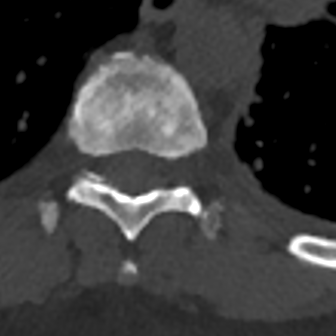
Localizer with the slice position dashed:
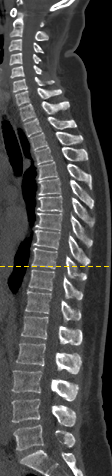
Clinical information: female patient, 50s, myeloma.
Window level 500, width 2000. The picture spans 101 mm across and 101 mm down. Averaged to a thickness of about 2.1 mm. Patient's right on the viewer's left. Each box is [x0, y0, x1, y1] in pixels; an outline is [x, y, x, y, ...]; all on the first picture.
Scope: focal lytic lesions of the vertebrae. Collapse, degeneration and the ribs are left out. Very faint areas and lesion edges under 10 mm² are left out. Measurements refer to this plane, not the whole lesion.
First image: transverse CT image centered on the spine, virtual monoenergetic reconstruction at 40 keV; non-contrast, dual-layer spectral CT.
This is T10.
Vertebra: [41, 55, 209, 238].
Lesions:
No focal lytic lesion is marked on this image.